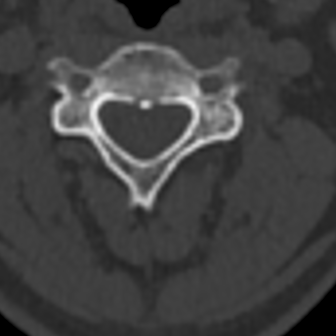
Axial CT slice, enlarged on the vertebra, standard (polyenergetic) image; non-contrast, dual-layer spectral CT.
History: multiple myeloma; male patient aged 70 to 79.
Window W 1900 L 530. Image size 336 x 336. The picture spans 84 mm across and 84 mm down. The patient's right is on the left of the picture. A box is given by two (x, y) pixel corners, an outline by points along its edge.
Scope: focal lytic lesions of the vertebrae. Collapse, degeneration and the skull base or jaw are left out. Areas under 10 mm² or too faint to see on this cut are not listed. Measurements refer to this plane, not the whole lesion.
The slice lies in the cervical spine.
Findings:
No focal lytic lesion is marked on this image.